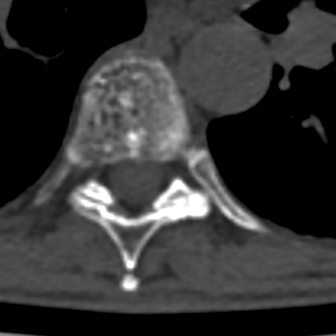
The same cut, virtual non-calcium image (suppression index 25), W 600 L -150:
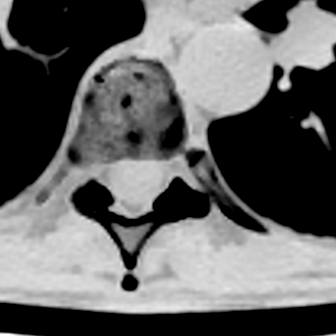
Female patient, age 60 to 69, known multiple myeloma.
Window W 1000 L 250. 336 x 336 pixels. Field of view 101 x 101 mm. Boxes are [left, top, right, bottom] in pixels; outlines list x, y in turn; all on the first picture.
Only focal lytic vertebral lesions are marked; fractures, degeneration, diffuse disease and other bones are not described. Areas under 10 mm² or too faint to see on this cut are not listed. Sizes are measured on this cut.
Top picture: axial CT of the spine, zoomed in, conventional image; low-dose, no contrast.
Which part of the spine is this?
Thoracic spine.
Vertebra: [72, 56, 207, 267].
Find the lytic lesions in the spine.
Osteolytic lesion, 15 x 5 mm, seen as 3 separate areas, of which the first was measured, outline [132, 63, 144, 63, 155, 74, 158, 83, 144, 72, 123, 70, 118, 75, 109, 74, 122, 64, 128, 66], [102, 76, 139, 91] and [101, 112, 119, 124].